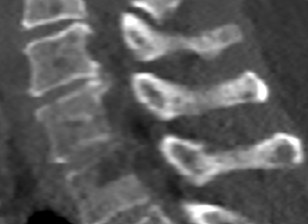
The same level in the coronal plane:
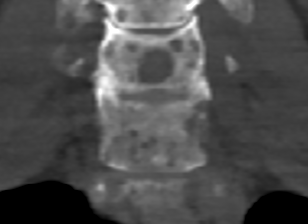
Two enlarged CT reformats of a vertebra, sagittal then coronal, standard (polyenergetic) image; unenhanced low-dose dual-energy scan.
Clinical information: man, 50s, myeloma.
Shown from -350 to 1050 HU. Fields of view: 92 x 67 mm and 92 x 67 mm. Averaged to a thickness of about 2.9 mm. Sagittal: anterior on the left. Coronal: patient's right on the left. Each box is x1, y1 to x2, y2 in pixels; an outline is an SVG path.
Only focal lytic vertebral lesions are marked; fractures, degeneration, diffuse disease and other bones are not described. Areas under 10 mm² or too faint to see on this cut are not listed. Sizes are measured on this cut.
Cervical and thoracic spine.
The pictures are centered on C7. Neighbors in view: C5, C6, T1 and T2.
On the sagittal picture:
7 by 6 mm focal lytic lesion, at x1=56 y1=133 x2=75 y2=154.
12 by 8 mm focal lytic lesion, at x1=98 y1=151 x2=127 y2=186; about -40 HU inside.
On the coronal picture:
12 by 10 mm focal lytic lesion, at x1=137 y1=49 x2=172 y2=83; about 40 HU inside.
10 by 6 mm focal lytic lesion, outline M151 137L156 142L152 147L138 148L134 157L141 160L134 163L128 156L131 144L145 142Z.
7 by 4 mm focal lytic lesion, at x1=184 y1=115 x2=198 y2=138.
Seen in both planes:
The lesion at x1=56 y1=133 x2=75 y2=154 (sagittal) is the one at x1=128 y1=137 x2=156 y2=163 (coronal): 6 mm front to back, 8 mm side to side, 8 mm tall.